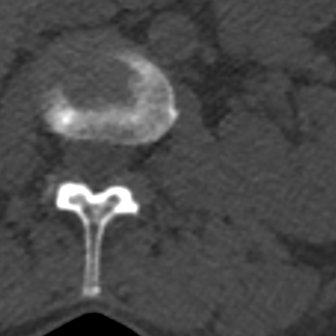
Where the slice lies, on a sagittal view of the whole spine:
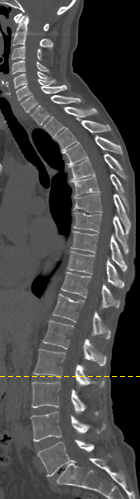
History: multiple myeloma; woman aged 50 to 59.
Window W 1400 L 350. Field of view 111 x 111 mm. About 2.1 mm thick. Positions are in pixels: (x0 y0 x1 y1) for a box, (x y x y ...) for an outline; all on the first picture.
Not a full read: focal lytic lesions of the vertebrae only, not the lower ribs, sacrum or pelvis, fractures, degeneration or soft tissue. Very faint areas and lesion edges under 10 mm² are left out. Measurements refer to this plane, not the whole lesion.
First image: transverse CT image centered on the spine, conventional image; non-contrast, dual-layer spectral CT.
Level: L2.
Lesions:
No lytic lesion was outlined on this cut.